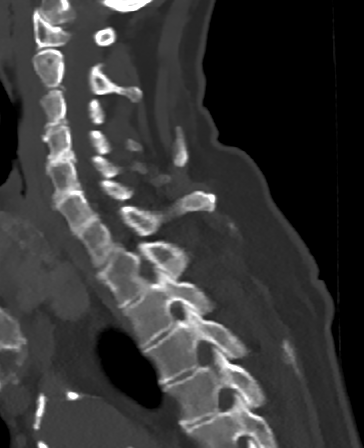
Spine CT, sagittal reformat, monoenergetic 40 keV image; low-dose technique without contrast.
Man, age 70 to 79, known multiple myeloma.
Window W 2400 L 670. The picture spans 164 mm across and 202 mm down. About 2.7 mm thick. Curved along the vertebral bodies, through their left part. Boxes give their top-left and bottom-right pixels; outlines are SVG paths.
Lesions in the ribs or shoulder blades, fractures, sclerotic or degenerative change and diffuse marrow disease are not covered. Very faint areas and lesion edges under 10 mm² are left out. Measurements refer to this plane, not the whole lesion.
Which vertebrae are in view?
The image shows C1 to T5.
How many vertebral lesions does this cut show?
Two focal osteolytic lesions.
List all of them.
- 8 mm focal osteolytic lesion, at x1=54 y1=171 x2=65 y2=187.
- 5 mm focal osteolytic lesion, at x1=190 y1=399 x2=197 y2=408.